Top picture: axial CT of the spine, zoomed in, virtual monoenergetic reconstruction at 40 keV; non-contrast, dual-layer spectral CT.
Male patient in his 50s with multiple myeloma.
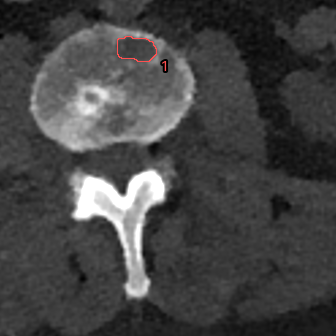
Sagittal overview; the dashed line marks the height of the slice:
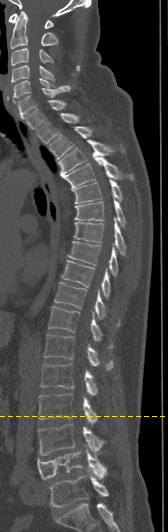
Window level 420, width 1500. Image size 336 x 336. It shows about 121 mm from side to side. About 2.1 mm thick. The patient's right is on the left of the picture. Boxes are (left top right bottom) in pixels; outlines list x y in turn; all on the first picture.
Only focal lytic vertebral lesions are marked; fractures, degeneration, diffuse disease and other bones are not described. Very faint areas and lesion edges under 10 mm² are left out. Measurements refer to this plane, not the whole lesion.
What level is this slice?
The slice passes through L2.
The vertebra's cross-section is at (31 26 193 296).
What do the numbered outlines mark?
1. 14 x 8 mm osteolytic lesion, at (118 37 155 60).